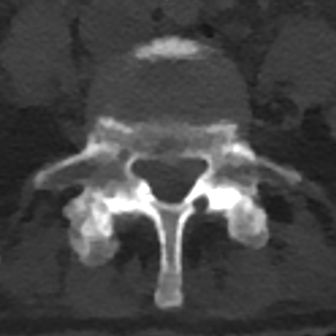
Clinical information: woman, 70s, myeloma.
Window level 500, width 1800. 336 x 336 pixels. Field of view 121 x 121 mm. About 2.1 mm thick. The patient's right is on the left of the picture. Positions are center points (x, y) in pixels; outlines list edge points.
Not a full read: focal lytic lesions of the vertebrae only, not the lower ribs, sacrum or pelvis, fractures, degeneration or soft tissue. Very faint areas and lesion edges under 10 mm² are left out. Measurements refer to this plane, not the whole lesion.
Transverse CT image centered on the spine, 40 keV virtual monoenergetic image; low-dose technique without contrast.
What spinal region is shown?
Lumbar spine.
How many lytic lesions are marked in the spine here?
One lytic lesion.
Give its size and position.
8 x 4 mm lytic lesion, at center (164, 145).